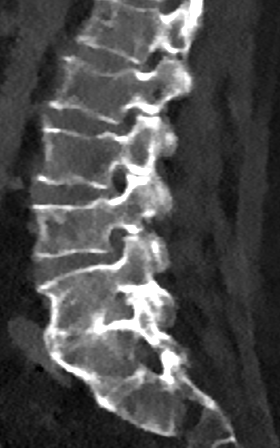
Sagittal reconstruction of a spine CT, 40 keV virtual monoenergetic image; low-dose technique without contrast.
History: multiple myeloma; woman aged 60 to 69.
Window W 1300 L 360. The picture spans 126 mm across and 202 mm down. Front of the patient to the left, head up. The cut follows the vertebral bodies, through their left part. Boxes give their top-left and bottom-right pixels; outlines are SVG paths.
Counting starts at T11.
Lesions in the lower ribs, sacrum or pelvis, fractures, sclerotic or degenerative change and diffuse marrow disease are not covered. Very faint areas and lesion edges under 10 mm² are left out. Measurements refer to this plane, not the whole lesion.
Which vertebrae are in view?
Levels shown: T11 to L5.
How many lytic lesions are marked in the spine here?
Two lytic lesions.
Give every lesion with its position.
- Lytic lesion, 16 by 7 mm, outline M99 151L106 152L110 156V159L107 163L101 164L99 166L100 170L91 177L84 178L81 172L92 162L91 158Z.
- Lytic lesion, 16 by 11 mm, outline M67 213L80 217L72 227L74 235L71 236L65 230L61 229L58 234L52 236L48 232L46 221L51 220L57 222L59 225H63L67 220Z.